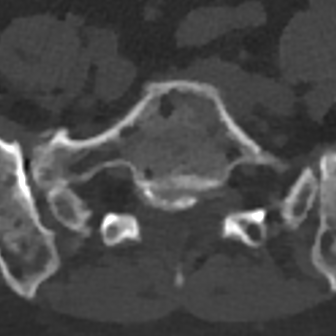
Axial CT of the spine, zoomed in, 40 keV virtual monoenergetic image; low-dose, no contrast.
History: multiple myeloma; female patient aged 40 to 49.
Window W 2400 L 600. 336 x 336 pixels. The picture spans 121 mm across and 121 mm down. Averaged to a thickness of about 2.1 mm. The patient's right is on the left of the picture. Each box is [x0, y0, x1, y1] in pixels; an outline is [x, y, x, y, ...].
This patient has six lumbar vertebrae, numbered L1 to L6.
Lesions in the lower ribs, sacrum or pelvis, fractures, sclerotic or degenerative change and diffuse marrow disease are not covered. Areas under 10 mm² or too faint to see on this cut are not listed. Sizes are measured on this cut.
Lumbar spine.
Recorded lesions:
| Label | Size on this cut | Position |
|---|---|---|
| focal osteolytic lesion | 16 x 6 mm | outline [91, 151, 101, 151, 104, 155, 112, 154, 112, 156, 103, 161, 96, 161, 85, 171, 74, 171, 71, 166, 79, 163] |
| focal osteolytic lesion | 7 x 4 mm | [120, 126, 138, 138] |
| focal osteolytic lesion | 11 x 7 mm | outline [172, 89, 177, 90, 184, 97, 176, 98, 173, 101, 170, 114, 164, 117, 159, 112, 161, 97] |
| focal osteolytic lesion | 6 x 5 mm | [226, 146, 240, 160] |